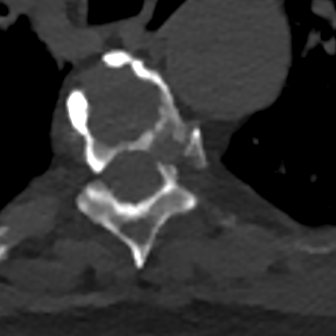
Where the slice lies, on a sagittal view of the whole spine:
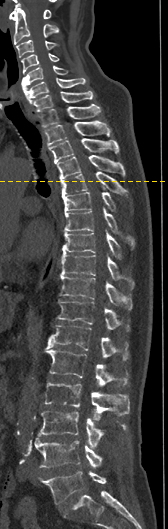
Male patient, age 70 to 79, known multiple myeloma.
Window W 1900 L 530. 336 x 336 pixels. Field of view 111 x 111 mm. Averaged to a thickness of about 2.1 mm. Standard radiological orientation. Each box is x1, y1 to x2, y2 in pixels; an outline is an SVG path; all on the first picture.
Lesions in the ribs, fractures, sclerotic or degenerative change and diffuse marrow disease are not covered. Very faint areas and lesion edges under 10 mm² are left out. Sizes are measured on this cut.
First image: axial CT slice, enlarged on the vertebra, virtual monoenergetic reconstruction at 40 keV; non-contrast, dual-layer spectral CT.
Level: T5.
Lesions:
| Finding | Size | Location |
|---|---|---|
| focal osteolytic lesion | 27 mm | outline M92 70H129L139 82L157 86L160 98L157 118L137 139L109 146L90 133L87 122Z |
| focal osteolytic lesion | 10 mm | x1=152 y1=135 x2=178 y2=164 |